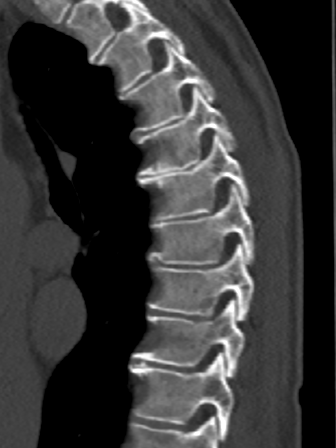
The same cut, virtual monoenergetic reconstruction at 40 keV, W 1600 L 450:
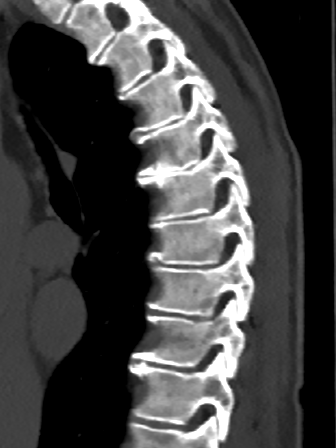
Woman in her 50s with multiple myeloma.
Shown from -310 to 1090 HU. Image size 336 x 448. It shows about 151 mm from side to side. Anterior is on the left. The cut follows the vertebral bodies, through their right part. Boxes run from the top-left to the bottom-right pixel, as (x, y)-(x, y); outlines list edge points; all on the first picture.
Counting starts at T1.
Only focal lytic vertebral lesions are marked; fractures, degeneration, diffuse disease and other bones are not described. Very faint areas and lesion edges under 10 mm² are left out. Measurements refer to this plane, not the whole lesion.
First image: sagittal CT reformat of the spine, standard (polyenergetic) image; low-dose technique without contrast.
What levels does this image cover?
Vertebrae in view: T1 to T11.
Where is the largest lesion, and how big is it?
No lytic lesion was outlined on this cut.